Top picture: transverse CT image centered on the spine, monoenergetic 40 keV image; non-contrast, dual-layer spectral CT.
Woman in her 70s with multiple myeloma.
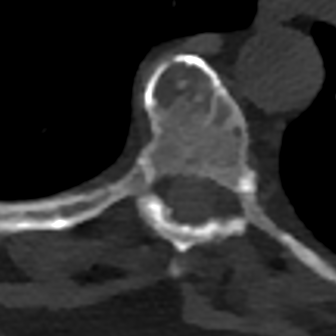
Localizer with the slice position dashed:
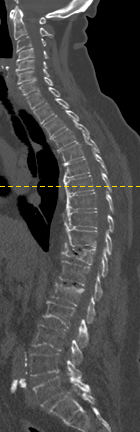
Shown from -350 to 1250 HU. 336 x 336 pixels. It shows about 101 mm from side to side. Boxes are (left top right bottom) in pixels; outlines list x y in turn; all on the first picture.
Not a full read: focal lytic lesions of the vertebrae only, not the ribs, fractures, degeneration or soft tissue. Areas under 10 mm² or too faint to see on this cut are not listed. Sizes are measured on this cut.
Level: T7.
Vertebra: (145 55 247 250).
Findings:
| Label | Size on this cut | Position |
|---|---|---|
| focal osteolytic lesion | 18 x 13 mm | (155 65 212 109) |
| focal osteolytic lesion | 8 x 4 mm | (214 99 228 123) |